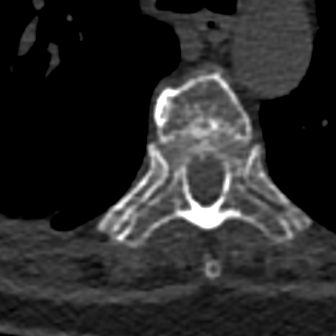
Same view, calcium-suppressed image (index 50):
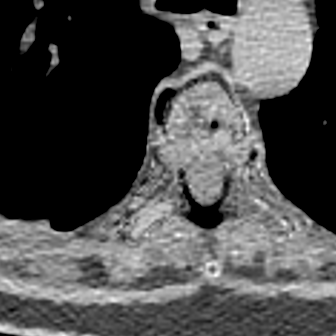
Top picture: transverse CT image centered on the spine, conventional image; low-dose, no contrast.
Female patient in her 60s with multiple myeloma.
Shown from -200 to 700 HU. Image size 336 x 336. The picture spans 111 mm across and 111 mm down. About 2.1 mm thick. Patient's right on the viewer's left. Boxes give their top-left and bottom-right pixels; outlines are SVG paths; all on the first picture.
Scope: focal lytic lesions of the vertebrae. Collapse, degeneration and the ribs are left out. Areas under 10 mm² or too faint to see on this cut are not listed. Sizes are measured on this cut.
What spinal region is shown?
Region: thoracic spine.
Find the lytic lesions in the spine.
Lytic lesion, 22 mm, outline M211 83H214L236 108L239 117L233 123L218 114L217 105L213 101L201 103L195 101L181 106L175 103V99L186 91Z; mean about 80 HU.